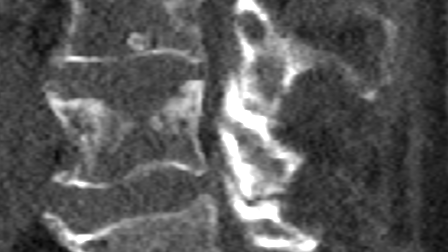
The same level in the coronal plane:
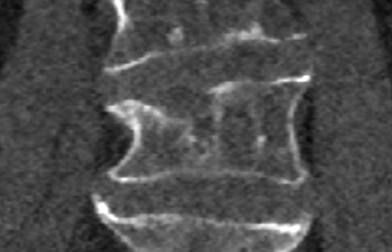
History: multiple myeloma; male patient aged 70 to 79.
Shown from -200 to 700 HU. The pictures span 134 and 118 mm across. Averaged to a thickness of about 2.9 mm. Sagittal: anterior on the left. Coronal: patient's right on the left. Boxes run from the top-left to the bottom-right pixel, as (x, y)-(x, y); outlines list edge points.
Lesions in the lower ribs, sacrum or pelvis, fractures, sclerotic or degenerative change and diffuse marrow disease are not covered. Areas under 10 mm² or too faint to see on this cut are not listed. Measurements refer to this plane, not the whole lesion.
Two enlarged CT reformats of a vertebra, sagittal then coronal, conventional reconstruction; non-contrast, dual-layer spectral CT.
Region: lumbar spine.
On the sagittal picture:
Partly visible focal osteolytic lesion, at (82, 0)-(139, 55). Focal osteolytic lesion, 0.5 x 0.3 cm, at (182, 9)-(197, 21). 0.6 x 0.3 cm focal osteolytic lesion, at (72, 117)-(89, 129). 2.5 x 1.4 cm focal osteolytic lesion, outline (139, 120) (146, 121) (160, 134) (174, 135) (173, 139) (165, 142) (165, 154) (161, 159) (141, 157) (119, 179) (112, 181) (100, 175) (102, 169) (98, 163) (98, 153) (101, 149) (115, 152).
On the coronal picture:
1.0 x 0.8 cm focal osteolytic lesion, seen as 2 separate areas, of which the first was measured, (144, 22)-(171, 50) and (148, 0)-(195, 14). 1.2 x 0.8 cm focal osteolytic lesion, at (261, 4)-(299, 38). Focal osteolytic lesion, 1.3 x 1.0 cm, seen as 2 separate areas, of which the first was measured, (144, 130)-(185, 167) and (190, 108)-(211, 136). 1.9 x 0.9 cm focal osteolytic lesion, seen as 2 separate areas, of which the first was measured, (222, 106)-(253, 167) and (261, 94)-(286, 146). Partly visible focal osteolytic lesion, at (258, 240)-(269, 251).